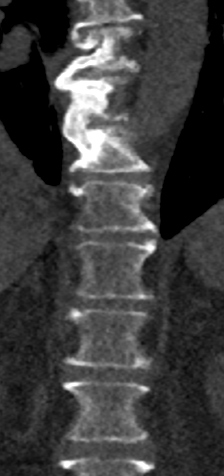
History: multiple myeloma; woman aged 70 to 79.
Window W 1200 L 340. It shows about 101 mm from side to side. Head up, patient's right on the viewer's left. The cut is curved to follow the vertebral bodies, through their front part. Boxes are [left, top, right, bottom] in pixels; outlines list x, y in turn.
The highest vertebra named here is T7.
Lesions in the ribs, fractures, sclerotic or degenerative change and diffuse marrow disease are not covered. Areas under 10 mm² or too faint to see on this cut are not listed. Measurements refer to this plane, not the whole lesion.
Spine CT, coronal reformat, conventional reconstruction; non-contrast, dual-layer spectral CT.
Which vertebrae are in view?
Vertebrae in view: T7 to L3.
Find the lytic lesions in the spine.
No lytic lesion was outlined on this cut.